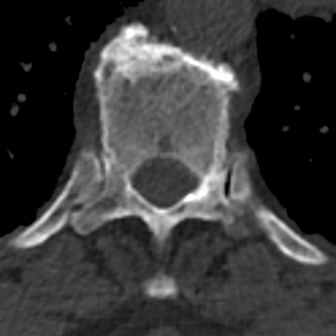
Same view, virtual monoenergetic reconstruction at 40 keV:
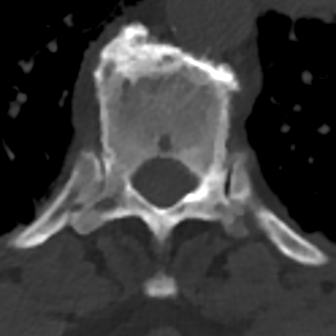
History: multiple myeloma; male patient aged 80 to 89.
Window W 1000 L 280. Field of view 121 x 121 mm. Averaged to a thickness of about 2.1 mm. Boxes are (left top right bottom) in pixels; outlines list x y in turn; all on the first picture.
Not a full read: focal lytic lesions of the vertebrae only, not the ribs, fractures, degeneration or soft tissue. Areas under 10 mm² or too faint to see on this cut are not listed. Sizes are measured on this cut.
Top picture: axial CT of the spine, zoomed in, conventional reconstruction; non-contrast, dual-layer spectral CT.
The slice lies in the thoracic spine.
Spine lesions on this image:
| Finding | Size | Location |
|---|---|---|
| focal lytic lesion | 0.9 x 0.5 cm | (95 195 116 209) |